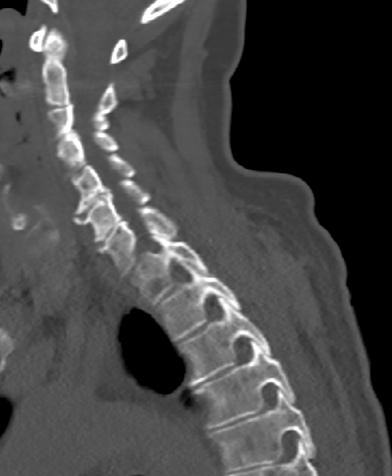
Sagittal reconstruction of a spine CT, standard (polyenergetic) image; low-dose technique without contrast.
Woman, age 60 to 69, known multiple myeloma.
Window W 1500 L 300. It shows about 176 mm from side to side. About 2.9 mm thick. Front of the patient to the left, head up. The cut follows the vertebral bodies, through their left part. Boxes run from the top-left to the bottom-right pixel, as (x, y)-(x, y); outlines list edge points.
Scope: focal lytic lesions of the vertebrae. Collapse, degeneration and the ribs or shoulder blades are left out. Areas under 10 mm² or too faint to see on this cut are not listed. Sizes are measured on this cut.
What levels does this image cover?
The image shows C1 to T6.
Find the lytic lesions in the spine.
- 7 by 6 mm focal lytic lesion, at (149, 279)-(161, 293).
- 6 by 4 mm focal lytic lesion, at (244, 437)-(252, 449).